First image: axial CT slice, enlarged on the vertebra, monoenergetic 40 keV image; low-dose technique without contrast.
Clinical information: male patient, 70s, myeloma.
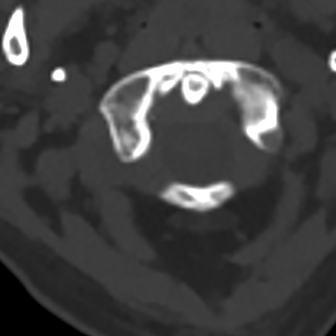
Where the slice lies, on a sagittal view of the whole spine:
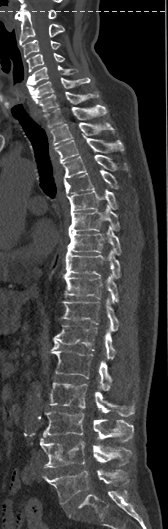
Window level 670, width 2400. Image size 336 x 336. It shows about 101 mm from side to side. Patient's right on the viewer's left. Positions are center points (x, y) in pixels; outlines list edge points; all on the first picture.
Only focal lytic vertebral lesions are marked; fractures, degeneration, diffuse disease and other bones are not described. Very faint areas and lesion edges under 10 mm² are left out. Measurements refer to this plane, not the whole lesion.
Levels in the slice: C1 and C2.
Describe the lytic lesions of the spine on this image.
No lytic lesion was outlined on this cut.